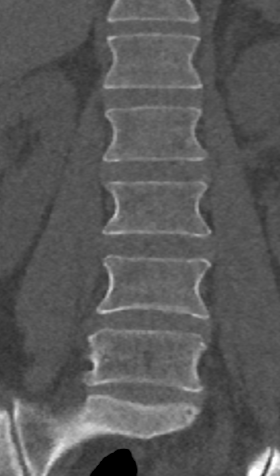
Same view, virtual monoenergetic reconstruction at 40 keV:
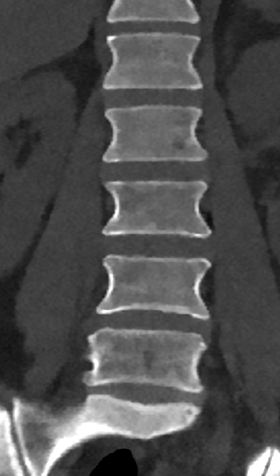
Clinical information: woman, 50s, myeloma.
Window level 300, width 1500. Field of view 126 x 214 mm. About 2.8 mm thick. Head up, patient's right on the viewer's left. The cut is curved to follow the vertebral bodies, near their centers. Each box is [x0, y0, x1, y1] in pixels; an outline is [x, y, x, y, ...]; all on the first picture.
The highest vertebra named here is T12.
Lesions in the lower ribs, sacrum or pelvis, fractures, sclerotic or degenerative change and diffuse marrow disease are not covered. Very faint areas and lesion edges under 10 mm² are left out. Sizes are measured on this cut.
First image: coronal reconstruction of a spine CT, conventional image; unenhanced low-dose dual-energy scan.
The image shows T12 to L5.
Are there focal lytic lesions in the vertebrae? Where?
5 x 4 mm lytic lesion, at [173, 140, 183, 148]. 9 x 4 mm lytic lesion, at [144, 350, 153, 369].
Summary: two lytic lesions. Largest: 9 x 4 mm.